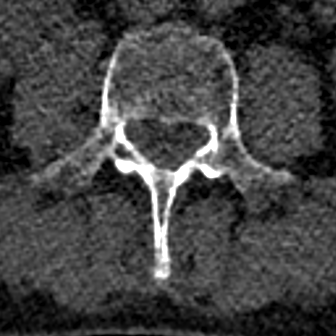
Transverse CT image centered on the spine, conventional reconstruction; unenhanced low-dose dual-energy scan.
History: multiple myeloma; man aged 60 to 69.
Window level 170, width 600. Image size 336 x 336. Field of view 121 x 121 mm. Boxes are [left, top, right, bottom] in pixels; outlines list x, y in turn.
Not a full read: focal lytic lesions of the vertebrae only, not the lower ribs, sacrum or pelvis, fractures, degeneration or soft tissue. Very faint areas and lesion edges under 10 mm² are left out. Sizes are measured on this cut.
The slice lies in the lumbar spine.
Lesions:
Osteolytic lesion, 0.9 x 0.5 cm, at [113, 67, 127, 90].
Osteolytic lesion, 2.5 x 0.6 cm, at [212, 65, 230, 134]; attenuation near 0 HU.